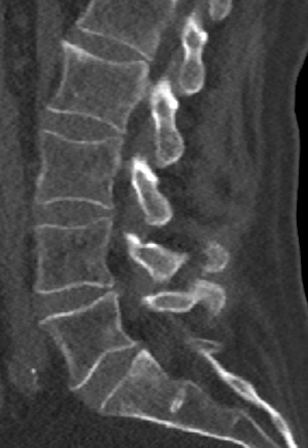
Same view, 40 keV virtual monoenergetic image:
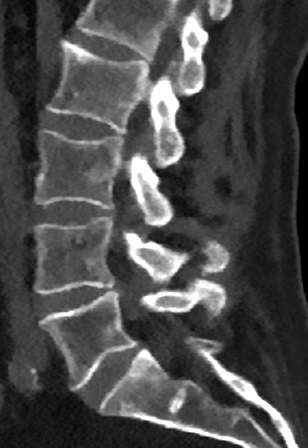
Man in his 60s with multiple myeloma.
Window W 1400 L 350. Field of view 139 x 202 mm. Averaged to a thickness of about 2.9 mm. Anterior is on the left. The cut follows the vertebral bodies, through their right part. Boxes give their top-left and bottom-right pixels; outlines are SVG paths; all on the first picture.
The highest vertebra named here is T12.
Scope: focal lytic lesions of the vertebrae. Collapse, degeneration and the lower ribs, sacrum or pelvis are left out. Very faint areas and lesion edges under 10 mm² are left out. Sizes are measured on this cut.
Top picture: sagittal reconstruction of a spine CT, standard (polyenergetic) image; unenhanced low-dose dual-energy scan.
Levels shown: T12 to L5.
Levels:
T12: x1=208 y1=0 x2=231 y2=19
L1: x1=76 y1=0 x2=207 y2=94
L2: x1=47 y1=41 x2=183 y2=166
L3: x1=34 y1=130 x2=172 y2=225
L4: x1=34 y1=217 x2=228 y2=292
L5: x1=40 y1=280 x2=224 y2=388
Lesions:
Focal lytic lesion, partly visible, outline M96 0H167L168 6L163 17L146 32H139L135 39L117 30L108 21L105 13L102 19H95Z; about 50 HU inside.
In all, one focal lytic lesion on this image.